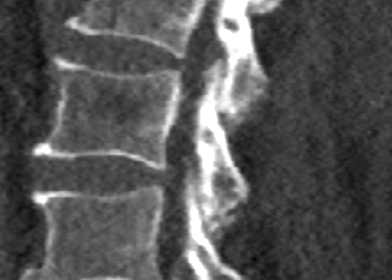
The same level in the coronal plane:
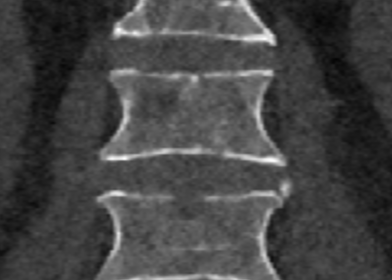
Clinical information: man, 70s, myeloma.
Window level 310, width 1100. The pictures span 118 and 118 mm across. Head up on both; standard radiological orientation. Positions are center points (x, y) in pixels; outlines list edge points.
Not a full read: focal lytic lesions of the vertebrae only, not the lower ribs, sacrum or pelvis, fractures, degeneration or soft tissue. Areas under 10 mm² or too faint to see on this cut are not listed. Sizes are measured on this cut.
Two enlarged CT reformats of a vertebra, sagittal then coronal, conventional reconstruction; low-dose technique without contrast.
Lumbar spine.
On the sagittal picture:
16 mm lytic lesion, at center (116, 103).
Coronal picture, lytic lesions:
14 mm lytic lesion, at center (156, 104).
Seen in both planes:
The lesion at center (116, 103) (sagittal) is the one at center (156, 104) (coronal): 14 mm front to back, 13 mm side to side, 12 mm tall.